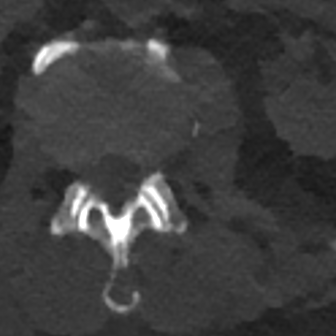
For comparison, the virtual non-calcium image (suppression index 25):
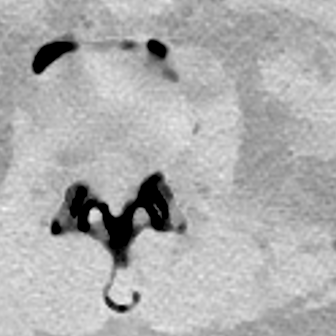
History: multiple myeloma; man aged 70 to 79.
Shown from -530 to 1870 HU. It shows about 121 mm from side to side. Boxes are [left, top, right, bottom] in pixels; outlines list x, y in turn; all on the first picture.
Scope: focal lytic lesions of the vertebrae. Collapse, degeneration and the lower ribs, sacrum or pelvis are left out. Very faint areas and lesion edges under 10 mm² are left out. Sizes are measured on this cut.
First image: axial CT of the spine, zoomed in, virtual monoenergetic reconstruction at 40 keV; unenhanced low-dose dual-energy scan.
The slice lies in the lumbar spine.
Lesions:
1.2 x 0.8 cm focal lytic lesion, at [108, 271, 129, 304].
In all, one focal lytic lesion on this image.